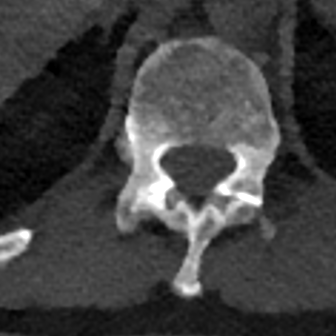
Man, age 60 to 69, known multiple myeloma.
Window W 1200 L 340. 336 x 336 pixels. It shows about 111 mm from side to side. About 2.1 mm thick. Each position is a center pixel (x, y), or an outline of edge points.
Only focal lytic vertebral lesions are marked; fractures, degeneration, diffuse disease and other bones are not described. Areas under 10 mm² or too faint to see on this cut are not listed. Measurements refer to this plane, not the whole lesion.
Axial CT slice, enlarged on the vertebra, virtual monoenergetic reconstruction at 40 keV; low-dose technique without contrast.
Thoracic spine.
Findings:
No lytic lesion was outlined on this cut.